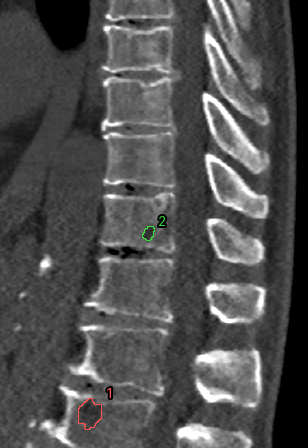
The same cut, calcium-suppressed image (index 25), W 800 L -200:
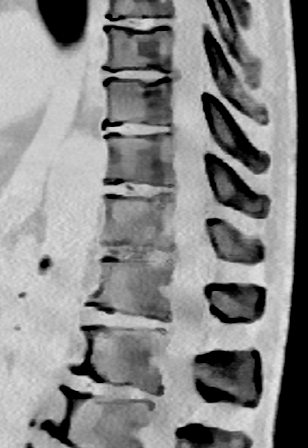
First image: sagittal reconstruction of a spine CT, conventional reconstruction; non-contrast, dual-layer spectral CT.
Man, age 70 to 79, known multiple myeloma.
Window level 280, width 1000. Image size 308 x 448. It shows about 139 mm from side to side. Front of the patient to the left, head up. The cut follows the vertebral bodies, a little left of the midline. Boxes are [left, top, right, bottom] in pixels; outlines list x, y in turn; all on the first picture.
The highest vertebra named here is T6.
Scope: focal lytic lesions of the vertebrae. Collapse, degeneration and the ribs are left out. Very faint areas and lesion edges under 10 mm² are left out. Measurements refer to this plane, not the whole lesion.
The image shows T6 to L2.
Vertebrae:
T6: [229, 0, 248, 27]; T7: [106, 0, 256, 86]; T8: [102, 25, 267, 124]; T9: [101, 78, 269, 172]; T10: [103, 132, 268, 217]; T11: [100, 192, 263, 264]; T12: [84, 256, 265, 323]; L1: [69, 326, 261, 406]; L2: [41, 386, 252, 447]
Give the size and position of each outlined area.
1. Osteolytic lesion, 14 mm, at [79, 399, 100, 428]; mean about -10 HU.
2. Osteolytic lesion, 6 mm, at [143, 227, 153, 239].